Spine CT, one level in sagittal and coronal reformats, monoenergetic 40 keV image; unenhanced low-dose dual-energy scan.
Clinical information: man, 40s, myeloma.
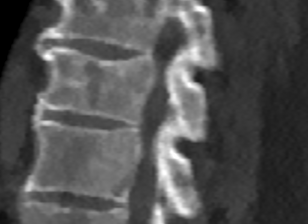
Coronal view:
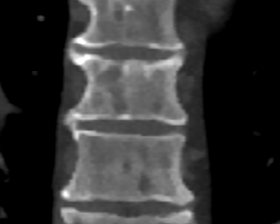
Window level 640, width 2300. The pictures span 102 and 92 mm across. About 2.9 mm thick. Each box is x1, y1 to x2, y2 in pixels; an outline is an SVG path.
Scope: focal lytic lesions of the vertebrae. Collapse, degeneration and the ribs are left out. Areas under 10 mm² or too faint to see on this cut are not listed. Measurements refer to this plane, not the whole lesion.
Thoracic spine.
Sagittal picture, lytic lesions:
Partly shown focal lytic lesion, at x1=75 y1=0 x2=92 y2=15.
Partly shown focal lytic lesion, at x1=145 y1=0 x2=157 y2=16.
15 by 10 mm focal lytic lesion, outline M88 61L95 62L101 68H115L116 70L114 76L106 73L100 78L98 98L93 106L90 105V94L87 90L90 78L84 69Z.
Partly shown focal lytic lesion, at x1=54 y1=213 x2=89 y2=223.
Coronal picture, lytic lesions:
- 4 by 3 mm focal lytic lesion, at x1=114 y1=8 x2=122 y2=20.
- 16 by 6 mm focal lytic lesion, outline M113 65L119 66V76L116 81L123 88L122 99L125 108L122 111L114 108V99L107 88L109 84L103 82V73Z.
- 6 by 4 mm focal lytic lesion, at x1=138 y1=175 x2=149 y2=191.
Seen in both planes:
The lesion at x1=84 y1=61 x2=116 y2=106 (sagittal) is the one at x1=103 y1=65 x2=125 y2=111 (coronal): 11 mm front to back, 7 mm side to side, 15 mm tall.